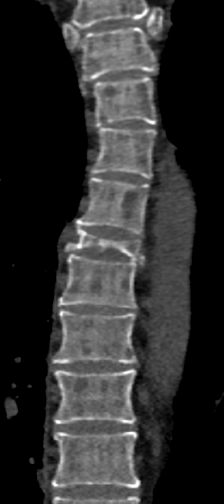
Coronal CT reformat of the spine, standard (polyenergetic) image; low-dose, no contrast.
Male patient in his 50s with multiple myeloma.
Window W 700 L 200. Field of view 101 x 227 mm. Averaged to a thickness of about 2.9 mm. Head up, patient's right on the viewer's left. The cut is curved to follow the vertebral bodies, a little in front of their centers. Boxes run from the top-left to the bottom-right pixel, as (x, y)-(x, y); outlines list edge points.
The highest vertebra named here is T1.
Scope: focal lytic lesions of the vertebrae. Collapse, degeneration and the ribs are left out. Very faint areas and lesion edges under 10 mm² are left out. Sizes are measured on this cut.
Levels shown: T1 to T11.
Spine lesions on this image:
4 x 3 mm lytic lesion, at (89, 59)-(97, 65). Lytic lesion, 5 x 3 mm, at (134, 34)-(140, 43). 6 x 4 mm lytic lesion, at (104, 86)-(116, 95). Lytic lesion, 15 x 5 mm, at (136, 83)-(150, 115). Lytic lesion, 13 x 7 mm, at (121, 191)-(137, 218). 5 x 4 mm lytic lesion, at (69, 284)-(77, 292). 11 x 6 mm lytic lesion, at (90, 270)-(105, 292). Lytic lesion, 6 x 4 mm, at (121, 277)-(129, 289). 4 x 3 mm lytic lesion, at (82, 348)-(90, 354). 7 x 5 mm lytic lesion, at (75, 377)-(87, 391). 5 x 2 mm lytic lesion, at (102, 380)-(107, 391).
Summary: eleven lytic lesions. The largest measures 15 x 5 mm.